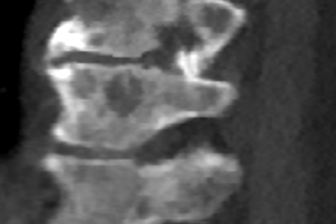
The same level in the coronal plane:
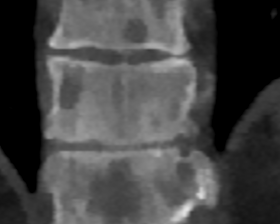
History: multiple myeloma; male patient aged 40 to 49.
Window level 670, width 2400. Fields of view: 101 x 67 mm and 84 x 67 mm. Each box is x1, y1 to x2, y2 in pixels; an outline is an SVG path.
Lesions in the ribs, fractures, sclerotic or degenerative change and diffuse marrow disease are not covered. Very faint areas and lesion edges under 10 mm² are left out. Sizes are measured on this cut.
Sagittal and coronal CT close-ups of one vertebra, 40 keV virtual monoenergetic image; low-dose, no contrast.
The pictures show the thoracic spine.
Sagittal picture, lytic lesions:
12 by 10 mm focal lytic lesion, at x1=106 y1=76 x2=141 y2=116.
4 by 3 mm focal lytic lesion, at x1=136 y1=201 x2=147 y2=214.
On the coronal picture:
8 by 7 mm focal lytic lesion, at x1=123 y1=20 x2=146 y2=42.
14 by 6 mm focal lytic lesion, at x1=60 y1=65 x2=81 y2=108.
5 by 3 mm focal lytic lesion, at x1=170 y1=101 x2=179 y2=118.
7 by 5 mm focal lytic lesion, at x1=164 y1=189 x2=187 y2=206.
6 by 5 mm focal lytic lesion, at x1=177 y1=161 x2=195 y2=182.
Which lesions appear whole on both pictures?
Sagittal x1=106 y1=76 x2=141 y2=116 matches coronal x1=60 y1=65 x2=81 y2=108; AP 11 mm, transverse 6 mm, craniocaudal 13 mm.